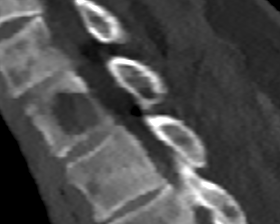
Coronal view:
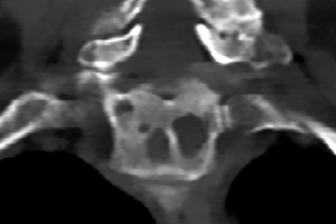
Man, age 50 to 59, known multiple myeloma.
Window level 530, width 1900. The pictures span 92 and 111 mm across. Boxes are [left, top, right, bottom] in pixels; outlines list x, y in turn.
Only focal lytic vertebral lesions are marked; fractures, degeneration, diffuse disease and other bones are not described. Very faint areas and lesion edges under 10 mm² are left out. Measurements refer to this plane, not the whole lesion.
Sagittal and coronal CT close-ups of one vertebra, monoenergetic 40 keV image; unenhanced low-dose dual-energy scan.
Region: cervical and thoracic spine.
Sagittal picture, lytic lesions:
Osteolytic lesion, 1.6 x 1.3 cm, at [53, 93, 97, 134].
Osteolytic lesion, 0.6 x 0.3 cm, at [138, 88, 153, 97].
Osteolytic lesion, 0.4 x 0.3 cm, at [87, 182, 97, 193].
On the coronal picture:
- Osteolytic lesion, 0.6 x 0.3 cm, at [116, 102, 132, 112].
- Osteolytic lesion, 1.4 x 1.2 cm, seen as 2 separate areas, of which the first was measured, [172, 114, 207, 157] and [147, 128, 168, 159].